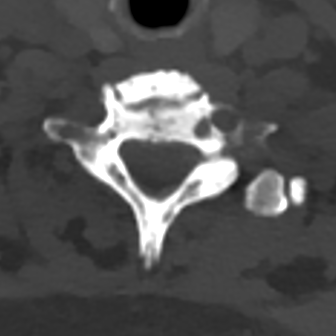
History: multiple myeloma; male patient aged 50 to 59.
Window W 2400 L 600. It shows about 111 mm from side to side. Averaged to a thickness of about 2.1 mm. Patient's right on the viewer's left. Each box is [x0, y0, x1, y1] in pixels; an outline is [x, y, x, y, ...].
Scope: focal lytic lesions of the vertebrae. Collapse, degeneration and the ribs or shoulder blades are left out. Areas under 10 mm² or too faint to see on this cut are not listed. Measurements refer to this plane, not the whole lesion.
Transverse CT image centered on the spine, 40 keV virtual monoenergetic image; low-dose technique without contrast.
Cervical and thoracic spine.
The slice cuts parts of C6, C7 and T1.
The vertebra's cross-section is at [42, 88, 274, 264].
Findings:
Osteolytic lesion, 6 x 5 mm, at [194, 120, 209, 135].
Summary: one osteolytic lesion.